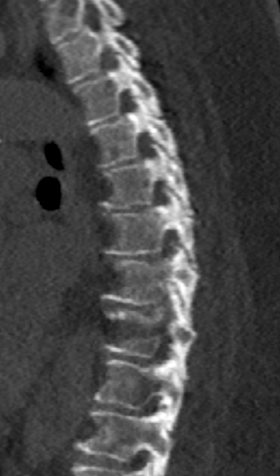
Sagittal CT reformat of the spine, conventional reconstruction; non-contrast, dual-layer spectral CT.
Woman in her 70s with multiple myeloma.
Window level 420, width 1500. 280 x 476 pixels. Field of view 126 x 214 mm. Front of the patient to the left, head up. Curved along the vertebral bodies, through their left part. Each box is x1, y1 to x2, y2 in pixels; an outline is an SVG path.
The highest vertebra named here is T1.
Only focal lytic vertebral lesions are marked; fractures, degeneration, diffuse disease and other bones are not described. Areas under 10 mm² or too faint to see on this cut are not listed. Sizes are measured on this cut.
Levels shown: T1 to T11.
Recorded lesions:
[{"label": "focal osteolytic lesion", "size": "0.6 x 0.3 cm", "location": "x1=128 y1=171 x2=136 y2=183"},
{"label": "focal osteolytic lesion", "size": "1.4 x 0.8 cm", "location": "x1=132 y1=376 x2=154 y2=404"},
{"label": "focal osteolytic lesion", "size": "1.8 x 0.7 cm", "location": "x1=120 y1=428 x2=159 y2=443"}]